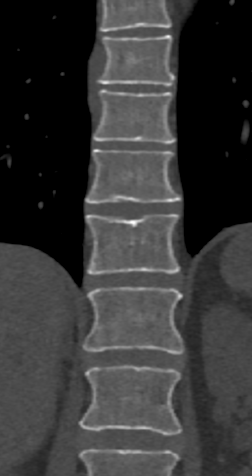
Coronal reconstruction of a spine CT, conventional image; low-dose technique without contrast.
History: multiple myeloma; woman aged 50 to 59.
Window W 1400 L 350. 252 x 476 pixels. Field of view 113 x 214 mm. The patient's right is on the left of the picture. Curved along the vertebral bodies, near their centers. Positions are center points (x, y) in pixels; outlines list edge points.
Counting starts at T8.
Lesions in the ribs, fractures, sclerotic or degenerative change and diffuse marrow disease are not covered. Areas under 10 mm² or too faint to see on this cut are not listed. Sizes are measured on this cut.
Levels shown: T8 to L3.
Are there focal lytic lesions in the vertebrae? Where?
[{"label": "focal lytic lesion", "size": "5 x 4 mm", "location": "center (104, 176)"},
{"label": "focal lytic lesion", "size": "8 x 6 mm", "location": "center (158, 395)"}]